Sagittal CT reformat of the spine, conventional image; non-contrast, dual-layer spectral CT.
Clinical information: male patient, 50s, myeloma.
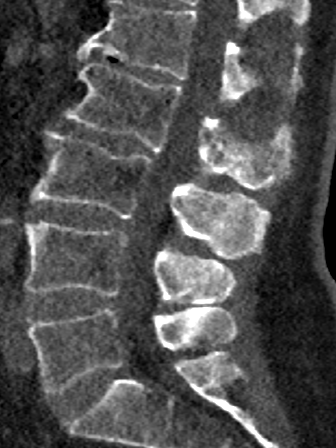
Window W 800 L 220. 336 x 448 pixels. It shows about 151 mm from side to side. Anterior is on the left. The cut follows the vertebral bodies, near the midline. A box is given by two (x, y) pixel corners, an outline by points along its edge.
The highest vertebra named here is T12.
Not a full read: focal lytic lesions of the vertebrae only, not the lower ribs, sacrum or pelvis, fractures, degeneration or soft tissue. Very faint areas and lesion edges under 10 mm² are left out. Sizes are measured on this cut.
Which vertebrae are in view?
Levels shown: T12 to L5.
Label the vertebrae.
T12: (181, 0)-(308, 28)
L1: (77, 0)-(301, 99)
L2: (64, 63)-(291, 189)
L3: (31, 133)-(269, 258)
L4: (25, 222)-(235, 304)
L5: (27, 308)-(236, 392)
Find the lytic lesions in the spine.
No lytic lesion was outlined on this cut.